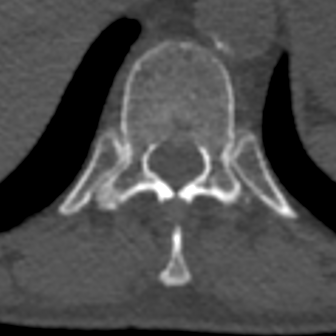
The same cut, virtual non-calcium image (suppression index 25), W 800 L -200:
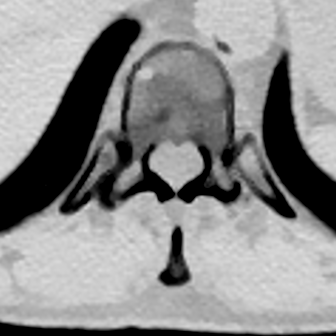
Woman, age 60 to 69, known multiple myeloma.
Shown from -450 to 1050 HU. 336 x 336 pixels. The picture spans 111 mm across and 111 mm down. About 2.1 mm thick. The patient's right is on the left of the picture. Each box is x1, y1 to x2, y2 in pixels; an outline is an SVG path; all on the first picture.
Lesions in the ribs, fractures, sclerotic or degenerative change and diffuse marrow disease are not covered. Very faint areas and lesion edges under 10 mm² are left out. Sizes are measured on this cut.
First image: axial CT of the spine, zoomed in, conventional reconstruction; low-dose technique without contrast.
Region: thoracic spine.
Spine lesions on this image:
[{"label": "osteolytic lesion", "size": "6 x 3 mm", "location": "x1=135 y1=68 x2=151 y2=78"}]